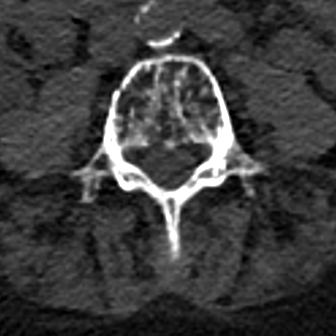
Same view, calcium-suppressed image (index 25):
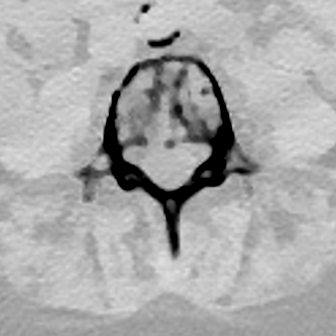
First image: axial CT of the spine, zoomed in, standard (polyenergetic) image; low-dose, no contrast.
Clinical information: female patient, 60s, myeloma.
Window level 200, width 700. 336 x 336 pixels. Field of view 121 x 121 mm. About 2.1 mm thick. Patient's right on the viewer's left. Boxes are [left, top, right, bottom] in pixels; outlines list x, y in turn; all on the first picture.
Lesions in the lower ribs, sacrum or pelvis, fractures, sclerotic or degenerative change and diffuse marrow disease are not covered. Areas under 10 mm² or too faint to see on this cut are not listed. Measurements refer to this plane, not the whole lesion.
Region: lumbar spine.
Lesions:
| Finding | Size | Location |
|---|---|---|
| focal lytic lesion | 27 x 10 mm, about -20 HU inside | seen as 4 separate areas, of which the first was measured, outline [143, 70, 152, 72, 152, 86, 144, 89, 141, 93, 146, 98, 145, 105, 141, 109, 135, 107, 130, 109, 127, 115, 127, 136, 121, 138, 123, 115, 118, 112, 117, 103, 121, 94], outline [191, 65, 195, 65, 211, 84, 210, 88, 204, 86, 201, 89, 201, 95, 210, 94, 217, 101, 205, 117, 195, 102, 180, 100, 180, 90, 188, 81, 188, 68], outline [163, 94, 167, 94, 165, 99, 168, 104, 168, 122, 171, 130, 174, 131, 178, 127, 183, 127, 184, 133, 179, 137, 173, 134, 161, 145, 157, 145, 147, 132, 148, 130, 156, 132, 161, 127, 156, 116, 163, 106, 161, 103, 161, 95] and [161, 62, 181, 82] |